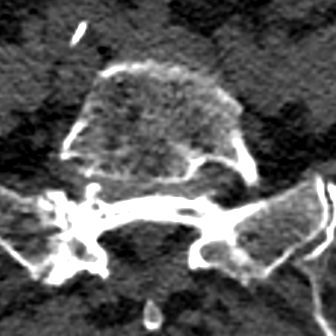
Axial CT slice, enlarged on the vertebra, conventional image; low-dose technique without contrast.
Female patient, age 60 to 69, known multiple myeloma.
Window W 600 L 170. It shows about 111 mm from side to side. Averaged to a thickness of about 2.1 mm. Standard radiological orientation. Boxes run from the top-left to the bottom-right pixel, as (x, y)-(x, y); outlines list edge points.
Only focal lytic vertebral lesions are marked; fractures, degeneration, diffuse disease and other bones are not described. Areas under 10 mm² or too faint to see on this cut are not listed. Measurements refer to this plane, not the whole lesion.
Lumbar spine.
This is L5.
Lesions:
5 mm lytic lesion, at (105, 136)-(119, 150). Lytic lesion, 10 mm, seen as 2 separate areas, of which the first was measured, outline (123, 81) (135, 87) (127, 88) (125, 90) (127, 96) (115, 105) (109, 99) (109, 95) (114, 92) (115, 83) and (126, 106)-(140, 122). 16 mm lytic lesion, outline (198, 107) (202, 113) (200, 122) (211, 125) (208, 134) (200, 133) (196, 138) (199, 142) (211, 146) (211, 151) (208, 153) (204, 152) (201, 147) (192, 146) (191, 140) (180, 137) (177, 131) (178, 127) (185, 125) (186, 118).
In all, three lytic lesions on this image. Largest: 16 mm.